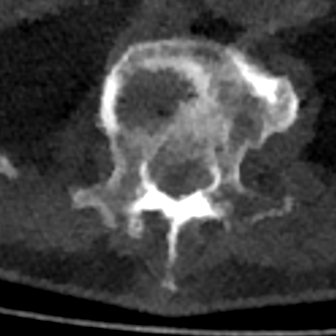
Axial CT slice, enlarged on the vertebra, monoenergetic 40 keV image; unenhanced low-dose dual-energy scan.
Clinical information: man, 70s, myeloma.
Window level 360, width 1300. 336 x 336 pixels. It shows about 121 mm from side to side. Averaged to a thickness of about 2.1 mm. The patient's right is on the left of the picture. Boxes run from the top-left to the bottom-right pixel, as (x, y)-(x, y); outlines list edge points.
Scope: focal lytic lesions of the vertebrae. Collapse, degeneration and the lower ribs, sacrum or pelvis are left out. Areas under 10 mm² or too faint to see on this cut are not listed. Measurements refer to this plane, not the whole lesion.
Lumbar spine.
Vertebra: (74, 40)-(298, 287).
Findings:
Focal osteolytic lesion, 11 mm, at (192, 48)-(219, 61). 20 mm focal osteolytic lesion, outline (247, 94) (257, 98) (257, 106) (248, 110) (247, 115) (254, 119) (260, 128) (260, 136) (256, 142) (246, 137) (234, 149) (229, 139) (229, 133) (234, 127) (237, 114) (245, 108) (242, 98).
In all, two focal osteolytic lesions on this image. Largest: 20 mm.